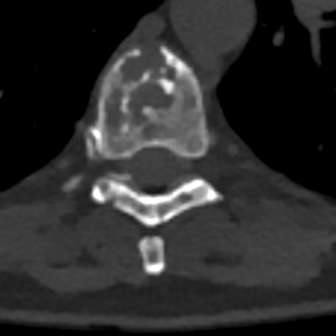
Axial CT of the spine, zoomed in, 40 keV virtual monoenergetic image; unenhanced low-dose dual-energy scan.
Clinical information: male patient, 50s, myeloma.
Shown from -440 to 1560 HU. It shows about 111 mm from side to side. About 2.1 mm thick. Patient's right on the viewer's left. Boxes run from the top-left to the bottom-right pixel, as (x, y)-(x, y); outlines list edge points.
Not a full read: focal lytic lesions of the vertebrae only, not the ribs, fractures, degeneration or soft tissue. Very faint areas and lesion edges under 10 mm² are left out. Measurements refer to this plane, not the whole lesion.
Region: thoracic spine.
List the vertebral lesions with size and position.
19 x 13 mm focal osteolytic lesion, in 3 parts (size of the first), outline (146, 82) (158, 85) (165, 94) (170, 94) (172, 97) (171, 102) (164, 108) (153, 108) (149, 105) (142, 108) (145, 123) (154, 126) (148, 138) (143, 136) (144, 123) (137, 126) (132, 123) (131, 110) (128, 106) (132, 94), outline (147, 44) (155, 44) (163, 58) (165, 66) (160, 71) (165, 73) (167, 68) (174, 68) (174, 78) (162, 76) (153, 78) (152, 70) (149, 68) (144, 70) (138, 78) (123, 81) (123, 65) (129, 59) (140, 56) and (108, 89)-(121, 133).
Total: one focal osteolytic lesion.